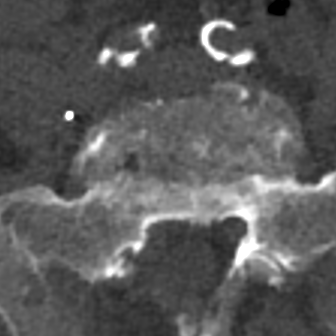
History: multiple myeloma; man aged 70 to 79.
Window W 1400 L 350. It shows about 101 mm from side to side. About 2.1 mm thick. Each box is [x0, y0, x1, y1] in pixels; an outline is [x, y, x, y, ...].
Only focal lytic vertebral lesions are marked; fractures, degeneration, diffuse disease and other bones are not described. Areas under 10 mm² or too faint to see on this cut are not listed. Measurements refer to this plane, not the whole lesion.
Spine CT, axial close-up, conventional image; unenhanced low-dose dual-energy scan.
Region: lumbar spine.
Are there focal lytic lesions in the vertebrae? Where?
No lytic lesion is recorded on this cut.